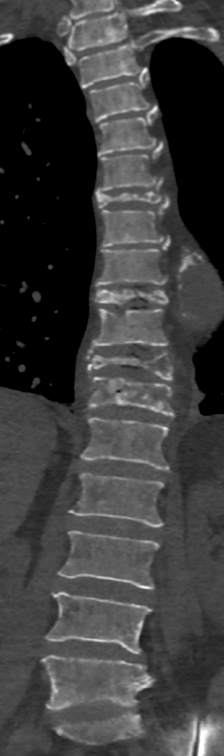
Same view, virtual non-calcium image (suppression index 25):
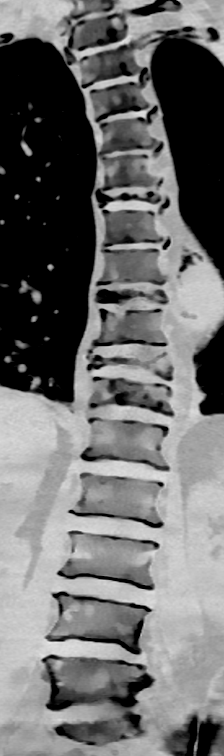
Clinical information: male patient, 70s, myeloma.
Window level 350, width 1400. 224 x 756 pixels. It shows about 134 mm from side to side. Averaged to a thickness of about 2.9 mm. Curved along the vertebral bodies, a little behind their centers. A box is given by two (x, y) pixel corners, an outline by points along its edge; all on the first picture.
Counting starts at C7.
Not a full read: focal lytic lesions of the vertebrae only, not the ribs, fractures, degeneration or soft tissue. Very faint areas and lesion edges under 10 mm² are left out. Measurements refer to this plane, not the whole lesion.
First image: coronal CT reformat of the spine, conventional reconstruction; low-dose technique without contrast.
The image shows C7 to L5.
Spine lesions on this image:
- Lytic lesion, 6 by 4 mm, at (112, 18)-(118, 26).
- Lytic lesion, 8 by 4 mm, at (103, 131)-(110, 141).
- Lytic lesion, 4 by 3 mm, at (135, 124)-(141, 128).
- Lytic lesion, 6 by 5 mm, at (105, 166)-(113, 175).
- Lytic lesion, 9 by 3 mm, at (108, 315)-(113, 329).
- Lytic lesion, 15 by 8 mm, at (150, 354)-(170, 370).
- Lytic lesion, 5 by 3 mm, at (103, 391)-(108, 396).
- Lytic lesion, 11 by 8 mm, at (152, 387)-(165, 400).
- Lytic lesion, 12 by 9 mm, at (139, 436)-(154, 451).
- Lytic lesion, 11 by 7 mm, at (72, 547)-(90, 558).
- Lytic lesion, 12 by 7 mm, at (64, 603)-(79, 620).